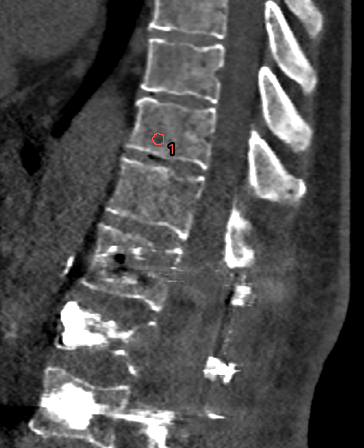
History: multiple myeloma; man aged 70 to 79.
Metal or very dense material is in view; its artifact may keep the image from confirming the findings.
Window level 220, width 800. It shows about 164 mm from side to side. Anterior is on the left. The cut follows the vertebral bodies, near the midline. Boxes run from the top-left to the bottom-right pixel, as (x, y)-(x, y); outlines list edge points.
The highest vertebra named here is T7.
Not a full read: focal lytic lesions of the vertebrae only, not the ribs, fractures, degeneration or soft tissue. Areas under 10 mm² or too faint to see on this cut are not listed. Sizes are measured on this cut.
Sagittal reconstruction of a spine CT, conventional reconstruction; low-dose technique without contrast.
Levels shown: T7 to L2.
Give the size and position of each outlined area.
1. Focal osteolytic lesion, 5 x 4 mm, at (153, 134)-(162, 143).